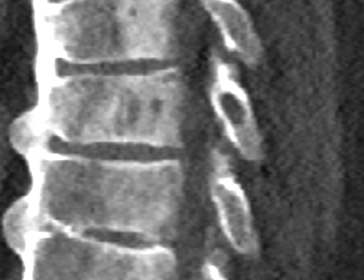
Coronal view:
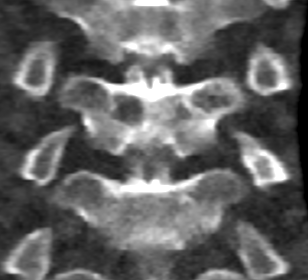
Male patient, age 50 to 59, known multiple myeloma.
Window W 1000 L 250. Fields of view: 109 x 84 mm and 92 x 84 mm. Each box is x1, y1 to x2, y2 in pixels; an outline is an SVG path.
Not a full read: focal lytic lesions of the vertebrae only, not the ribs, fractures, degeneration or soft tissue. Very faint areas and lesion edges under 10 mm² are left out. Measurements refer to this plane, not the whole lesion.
Two enlarged CT reformats of a vertebra, sagittal then coronal, conventional reconstruction; low-dose technique without contrast.
Thoracic spine.
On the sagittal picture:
- 7 x 4 mm focal lytic lesion, at x1=127 y1=100 x2=139 y2=122.
- 10 x 4 mm focal lytic lesion, at x1=221 y1=94 x2=240 y2=123.
- 5 x 4 mm focal lytic lesion, at x1=78 y1=250 x2=90 y2=265.
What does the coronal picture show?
- 8 x 7 mm focal lytic lesion, at x1=117 y1=98 x2=142 y2=122.
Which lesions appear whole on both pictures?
Sagittal x1=221 y1=94 x2=240 y2=123 matches coronal x1=117 y1=98 x2=142 y2=122; AP 6 mm, transverse 8 mm, craniocaudal 9 mm.